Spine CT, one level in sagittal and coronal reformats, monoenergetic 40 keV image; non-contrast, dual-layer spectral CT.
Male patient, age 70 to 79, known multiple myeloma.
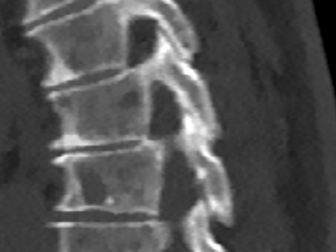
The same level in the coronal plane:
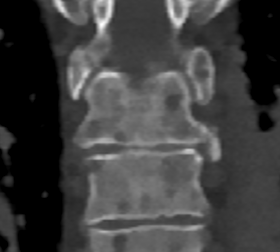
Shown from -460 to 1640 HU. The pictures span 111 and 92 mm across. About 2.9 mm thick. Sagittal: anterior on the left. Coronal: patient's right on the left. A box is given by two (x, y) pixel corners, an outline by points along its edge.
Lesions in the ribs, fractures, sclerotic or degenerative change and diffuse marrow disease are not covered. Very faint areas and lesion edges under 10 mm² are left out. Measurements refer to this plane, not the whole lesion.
The pictures show the thoracic spine.
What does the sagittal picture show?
7 x 5 mm focal lytic lesion, at (118, 91)-(139, 107). Focal lytic lesion, 14 x 8 mm, outline (82, 165) (92, 167) (107, 190) (100, 203) (89, 203) (85, 200) (82, 193) (82, 180) (76, 171).
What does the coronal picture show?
6 x 5 mm focal lytic lesion, at (165, 94)-(181, 110). Focal lytic lesion, partly visible, at (113, 234)-(126, 251).
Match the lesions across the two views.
Sagittal (118, 91)-(139, 107) matches coronal (165, 94)-(181, 110); AP 7 mm, transverse 5 mm, craniocaudal 5 mm.